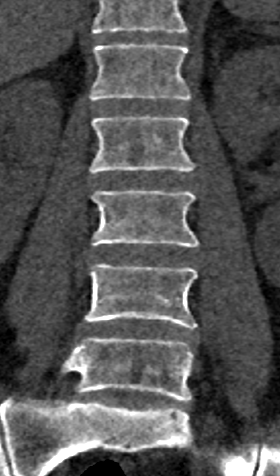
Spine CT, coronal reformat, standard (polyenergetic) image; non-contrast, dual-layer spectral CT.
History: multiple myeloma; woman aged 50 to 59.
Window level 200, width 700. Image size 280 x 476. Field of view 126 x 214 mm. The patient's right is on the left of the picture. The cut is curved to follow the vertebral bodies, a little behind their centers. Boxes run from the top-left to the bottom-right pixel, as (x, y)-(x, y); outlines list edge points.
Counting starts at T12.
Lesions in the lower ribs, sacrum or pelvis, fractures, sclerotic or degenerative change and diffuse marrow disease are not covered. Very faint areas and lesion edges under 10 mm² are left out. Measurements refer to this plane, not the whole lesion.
Vertebrae in view: T12 to L5.
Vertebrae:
T12: (93, 0)-(186, 32); L1: (90, 44)-(190, 99); L2: (90, 117)-(194, 172); L3: (92, 190)-(198, 246); L4: (85, 264)-(197, 326); L5: (63, 338)-(192, 400)
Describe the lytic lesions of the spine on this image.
Lytic lesion, 10 mm, at (129, 144)-(143, 164); mean about 60 HU. 11 mm lytic lesion, at (129, 361)-(143, 383); mean about 40 HU. Lytic lesion, 14 mm, outline (164, 368) (170, 371) (168, 376) (177, 384) (176, 391) (169, 391) (159, 383) (151, 384) (149, 376) (159, 376); mean about 70 HU.
Total: three lytic lesions. Largest: 14 mm.